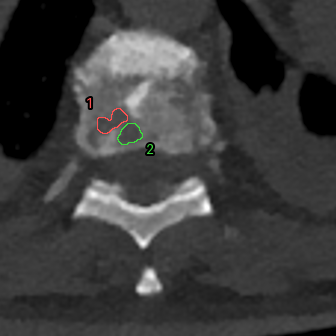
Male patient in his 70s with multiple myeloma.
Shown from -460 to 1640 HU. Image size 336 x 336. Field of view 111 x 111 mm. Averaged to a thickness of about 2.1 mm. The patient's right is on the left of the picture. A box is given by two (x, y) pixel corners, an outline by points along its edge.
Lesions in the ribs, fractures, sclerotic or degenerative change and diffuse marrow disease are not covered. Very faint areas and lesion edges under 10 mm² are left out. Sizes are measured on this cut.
Axial CT slice, enlarged on the vertebra, virtual monoenergetic reconstruction at 40 keV; non-contrast, dual-layer spectral CT.
Region: thoracic spine.
The vertebra's cross-section is at (74, 32)-(215, 247).
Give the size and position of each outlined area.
1. Focal lytic lesion, 10 by 5 mm, outline (117, 109) (126, 116) (126, 119) (106, 132) (101, 131) (98, 128) (98, 119) (104, 118) (110, 121) (113, 112).
2. 8 by 6 mm focal lytic lesion, at (118, 124)-(141, 143).